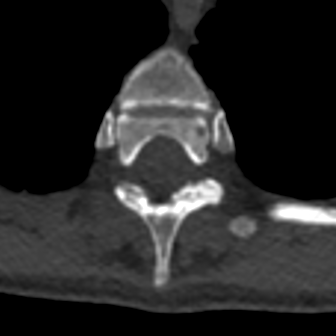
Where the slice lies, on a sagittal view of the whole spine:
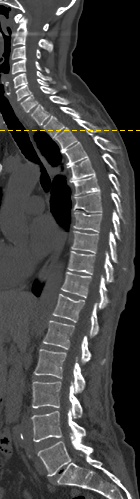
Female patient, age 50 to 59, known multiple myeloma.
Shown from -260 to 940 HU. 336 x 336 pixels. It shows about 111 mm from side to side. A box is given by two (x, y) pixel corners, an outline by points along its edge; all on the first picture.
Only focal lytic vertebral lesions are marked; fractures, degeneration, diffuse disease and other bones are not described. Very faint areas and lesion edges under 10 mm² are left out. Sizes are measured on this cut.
Top picture: spine CT, axial close-up, conventional reconstruction; low-dose technique without contrast.
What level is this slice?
Levels in the slice: T2, T3 and T4.
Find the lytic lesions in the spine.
No lytic lesion was outlined on this cut.